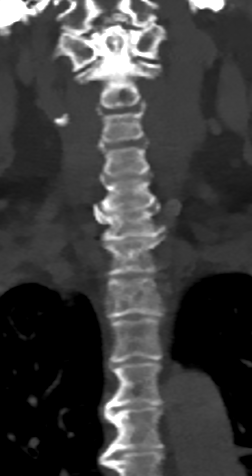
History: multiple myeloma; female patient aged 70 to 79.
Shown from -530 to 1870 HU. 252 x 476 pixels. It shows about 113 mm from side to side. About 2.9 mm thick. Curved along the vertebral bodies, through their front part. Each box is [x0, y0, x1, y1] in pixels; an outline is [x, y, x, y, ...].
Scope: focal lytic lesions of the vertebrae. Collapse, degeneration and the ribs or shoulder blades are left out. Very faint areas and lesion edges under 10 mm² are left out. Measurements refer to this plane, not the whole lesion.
Spine CT, coronal reformat, 40 keV virtual monoenergetic image; unenhanced low-dose dual-energy scan.
The image shows C1 to T5.
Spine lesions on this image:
6 mm focal lytic lesion, at [119, 89, 129, 100]. Focal lytic lesion, 9 mm, at [120, 195, 140, 198]. Focal lytic lesion, 8 mm, at [131, 383, 147, 395].
Total: three focal lytic lesions. Largest: 9 mm.